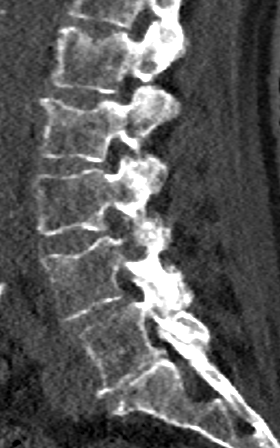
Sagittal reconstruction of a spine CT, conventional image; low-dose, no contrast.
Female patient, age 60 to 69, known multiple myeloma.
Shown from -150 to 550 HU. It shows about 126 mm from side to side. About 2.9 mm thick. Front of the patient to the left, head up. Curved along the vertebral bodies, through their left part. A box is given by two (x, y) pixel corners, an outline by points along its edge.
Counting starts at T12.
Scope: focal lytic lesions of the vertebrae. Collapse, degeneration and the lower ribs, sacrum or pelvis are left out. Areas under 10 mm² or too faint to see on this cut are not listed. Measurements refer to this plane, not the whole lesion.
Vertebrae in view: T12 to L5.
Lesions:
[{"label": "osteolytic lesion", "size": "partly shown", "location": "(81, 0)-(97, 15)", "density": "mean about 40 HU"},
{"label": "osteolytic lesion", "size": "9 by 4 mm", "location": "(66, 40)-(74, 58)"},
{"label": "osteolytic lesion", "size": "10 by 7 mm", "location": "(51, 132)-(65, 153)", "density": "mean about 60 HU"},
{"label": "osteolytic lesion", "size": "28 by 23 mm", "location": "outline (45, 178) (64, 180) (69, 190) (78, 190) (80, 184) (93, 190) (96, 199) (94, 212) (89, 216) (78, 213) (76, 221) (69, 224) (63, 221) (58, 227) (50, 229) (47, 226) (48, 221) (65, 221) (71, 213) (63, 212) (60, 208) (51, 205) (45, 206) (43, 201) (45, 189) (39, 184)", "density": "mean about 60 HU"},
{"label": "osteolytic lesion", "size": "17 by 12 mm", "location": "(79, 252)-(111, 277)", "density": "mean about 60 HU"},
{"label": "osteolytic lesion", "size": "6 by 3 mm", "location": "(119, 336)-(126, 346)"}]